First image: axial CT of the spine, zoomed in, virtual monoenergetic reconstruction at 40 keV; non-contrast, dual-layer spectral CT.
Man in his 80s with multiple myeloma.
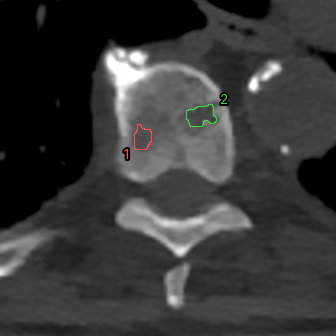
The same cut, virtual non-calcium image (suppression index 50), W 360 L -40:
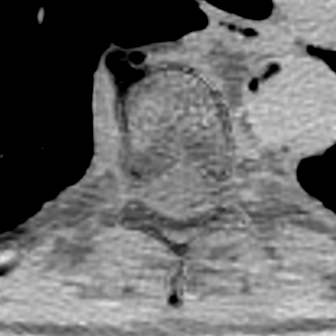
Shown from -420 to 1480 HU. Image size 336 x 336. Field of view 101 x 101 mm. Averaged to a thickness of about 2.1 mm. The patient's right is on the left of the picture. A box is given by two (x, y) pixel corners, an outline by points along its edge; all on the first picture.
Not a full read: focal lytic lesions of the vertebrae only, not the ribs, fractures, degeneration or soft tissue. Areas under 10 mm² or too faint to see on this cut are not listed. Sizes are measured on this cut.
The slice lies in the thoracic spine.
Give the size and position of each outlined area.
1. Focal lytic lesion, 7 by 5 mm, at (135, 125)-(150, 148).
2. Focal lytic lesion, 9 by 6 mm, at (187, 105)-(215, 125).